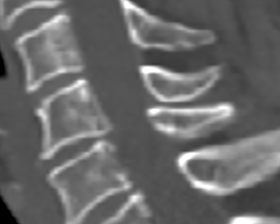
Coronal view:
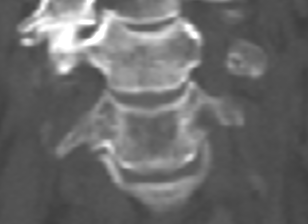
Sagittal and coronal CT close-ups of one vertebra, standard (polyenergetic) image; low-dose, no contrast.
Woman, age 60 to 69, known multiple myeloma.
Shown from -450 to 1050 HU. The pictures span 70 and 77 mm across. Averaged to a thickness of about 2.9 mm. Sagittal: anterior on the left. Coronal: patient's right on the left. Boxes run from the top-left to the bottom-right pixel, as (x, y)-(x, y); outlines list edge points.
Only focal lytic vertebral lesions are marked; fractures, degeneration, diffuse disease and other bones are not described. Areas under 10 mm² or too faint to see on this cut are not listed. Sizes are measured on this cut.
The pictures show the cervical spine.
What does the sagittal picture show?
Focal lytic lesion, 8 x 4 mm, at (50, 105)-(66, 138).
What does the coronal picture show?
Focal lytic lesion, 10 x 7 mm, at (146, 121)-(176, 154); mean about 130 HU.
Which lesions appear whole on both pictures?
Sagittal (50, 105)-(66, 138) matches coronal (146, 121)-(176, 154); AP 4 mm, transverse 8 mm, craniocaudal 8 mm.